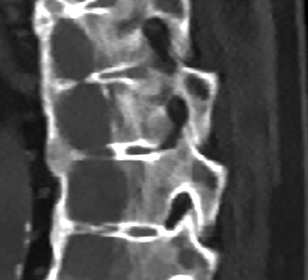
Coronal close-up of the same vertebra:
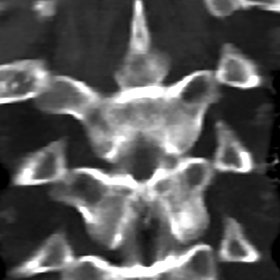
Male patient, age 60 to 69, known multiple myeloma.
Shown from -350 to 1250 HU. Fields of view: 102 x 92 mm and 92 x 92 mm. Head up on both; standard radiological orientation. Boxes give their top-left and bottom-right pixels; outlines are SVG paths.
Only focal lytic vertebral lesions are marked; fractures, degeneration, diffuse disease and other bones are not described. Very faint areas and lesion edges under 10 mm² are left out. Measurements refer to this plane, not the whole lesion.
Sagittal and coronal CT close-ups of one vertebra, monoenergetic 40 keV image; non-contrast, dual-layer spectral CT.
Region: thoracic spine.
The pictures are centered on T8. Neighbors in view: T6, T7, T9 and T10.
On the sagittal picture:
- Partly shown focal lytic lesion, at x1=157 y1=0 x2=179 y2=12.
- 4.5 x 2.1 cm focal lytic lesion, outline M62 18L70 19L93 43V70L85 82L99 86L101 95L113 99L117 107V118L108 124V142L102 147L74 146L56 125V106L79 84L59 75L50 54V38Z.
- 0.7 x 0.4 cm focal lytic lesion, at x1=189 y1=78 x2=206 y2=95.
- 2.4 x 1.9 cm focal lytic lesion, outline M90 158L109 160L126 174V205L120 209L119 219L97 225L71 218L68 209L71 172L77 161Z.
- Partly shown focal lytic lesion, outline M84 234L111 238V256L114 262L108 271V279H90L87 276L74 279L71 275L62 273V258L68 238L71 235Z.
- 0.7 x 0.5 cm focal lytic lesion, at x1=177 y1=249 x2=193 y2=268.
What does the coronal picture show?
0.9 x 0.4 cm focal lytic lesion, at x1=183 y1=81 x2=206 y2=100.
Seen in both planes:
Sagittal x1=189 y1=78 x2=206 y2=95 matches coronal x1=183 y1=81 x2=206 y2=100; AP 6 mm, transverse 8 mm, craniocaudal 6 mm.